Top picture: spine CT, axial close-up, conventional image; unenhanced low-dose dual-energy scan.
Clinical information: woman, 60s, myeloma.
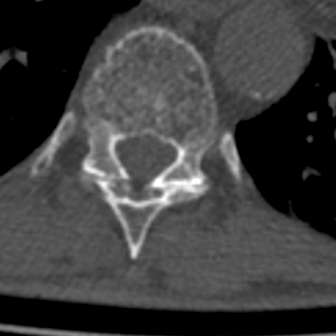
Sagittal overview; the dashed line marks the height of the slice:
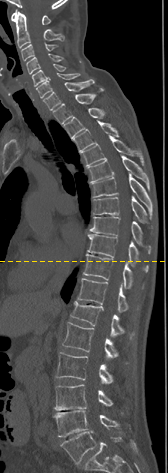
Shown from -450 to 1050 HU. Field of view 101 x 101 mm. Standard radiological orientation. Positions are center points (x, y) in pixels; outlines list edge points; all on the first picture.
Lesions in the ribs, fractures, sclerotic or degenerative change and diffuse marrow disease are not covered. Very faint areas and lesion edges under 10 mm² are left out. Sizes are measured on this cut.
The slice cuts parts of T9 and T10.
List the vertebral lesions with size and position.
5 by 4 mm osteolytic lesion, at center (143, 51). Osteolytic lesion, 6 by 5 mm, at center (182, 132). Osteolytic lesion, 5 by 4 mm, at center (194, 77).
Summary: three osteolytic lesions.